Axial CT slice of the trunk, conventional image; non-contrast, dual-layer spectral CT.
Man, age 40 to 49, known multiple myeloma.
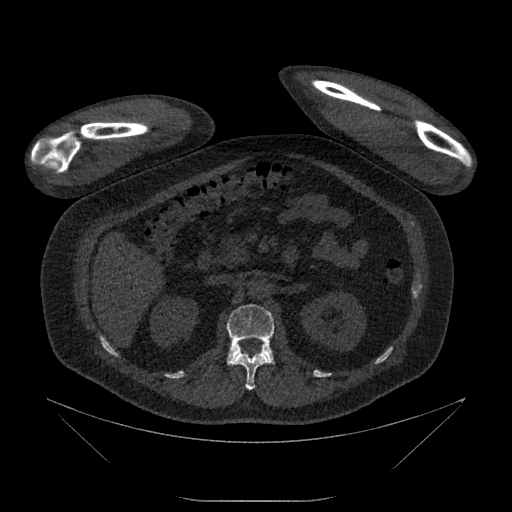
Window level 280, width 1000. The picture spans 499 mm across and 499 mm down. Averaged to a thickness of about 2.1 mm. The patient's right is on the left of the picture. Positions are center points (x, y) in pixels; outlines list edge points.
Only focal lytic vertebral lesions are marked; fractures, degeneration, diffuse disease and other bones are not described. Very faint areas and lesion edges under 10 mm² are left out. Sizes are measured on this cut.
Region: lumbar spine.
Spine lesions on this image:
No lytic lesion was outlined on this cut.